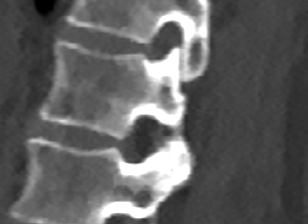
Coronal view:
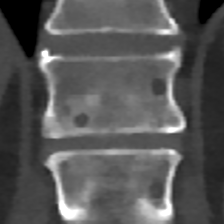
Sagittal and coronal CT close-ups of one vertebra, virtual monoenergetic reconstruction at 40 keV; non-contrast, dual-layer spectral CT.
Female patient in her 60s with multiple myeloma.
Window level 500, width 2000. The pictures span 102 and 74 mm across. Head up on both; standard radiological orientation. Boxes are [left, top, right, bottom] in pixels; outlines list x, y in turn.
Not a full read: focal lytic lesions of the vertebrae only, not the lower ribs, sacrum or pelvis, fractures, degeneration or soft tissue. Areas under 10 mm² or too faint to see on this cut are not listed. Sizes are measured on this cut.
Thoracic and lumbar spine.
The pictures are centered on T12. Also in view: T11 and L1.
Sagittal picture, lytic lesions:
| Finding | Size | Location |
|---|---|---|
| focal lytic lesion | 7 x 4 mm | [62, 93, 73, 113] |
| focal lytic lesion | 10 x 7 mm | [94, 72, 119, 93] |
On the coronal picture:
| Label | Size on this cut | Position |
|---|---|---|
| focal lytic lesion | 5 x 4 mm | [73, 114, 88, 127] |
| focal lytic lesion | 6 x 4 mm | [152, 79, 165, 94] |
| focal lytic lesion | 6 x 5 mm | [149, 180, 163, 197] |